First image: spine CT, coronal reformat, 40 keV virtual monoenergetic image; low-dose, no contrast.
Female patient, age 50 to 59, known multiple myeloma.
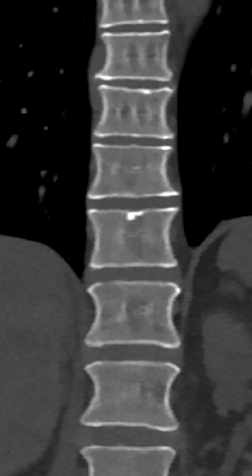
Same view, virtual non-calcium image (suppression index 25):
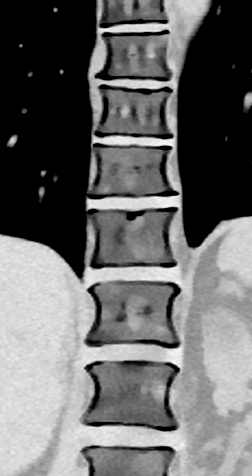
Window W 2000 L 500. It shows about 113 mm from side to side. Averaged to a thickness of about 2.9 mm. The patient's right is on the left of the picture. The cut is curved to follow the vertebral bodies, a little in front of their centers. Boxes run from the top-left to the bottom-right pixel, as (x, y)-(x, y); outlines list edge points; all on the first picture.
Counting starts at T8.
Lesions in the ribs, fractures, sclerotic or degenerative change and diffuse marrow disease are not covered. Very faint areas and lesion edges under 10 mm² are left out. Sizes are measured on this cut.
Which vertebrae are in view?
Levels shown: T8 to L3.
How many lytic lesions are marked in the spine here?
Seven focal lytic lesions.
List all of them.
Partly shown focal lytic lesion, at (123, 0)-(133, 12).
8 x 4 mm focal lytic lesion, at (128, 45)-(137, 63).
8 x 4 mm focal lytic lesion, at (145, 42)-(155, 58).
6 x 4 mm focal lytic lesion, in 2 parts (size of the first), (121, 105)-(129, 116) and (138, 106)-(146, 122).
12 x 6 mm focal lytic lesion, at (119, 162)-(135, 184).
13 x 7 mm focal lytic lesion, at (125, 296)-(145, 324).
11 x 8 mm focal lytic lesion, at (141, 382)-(164, 400).